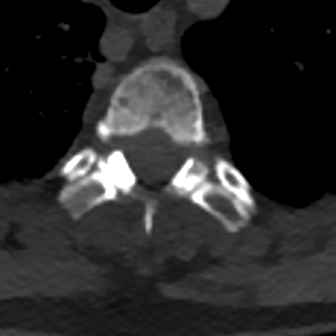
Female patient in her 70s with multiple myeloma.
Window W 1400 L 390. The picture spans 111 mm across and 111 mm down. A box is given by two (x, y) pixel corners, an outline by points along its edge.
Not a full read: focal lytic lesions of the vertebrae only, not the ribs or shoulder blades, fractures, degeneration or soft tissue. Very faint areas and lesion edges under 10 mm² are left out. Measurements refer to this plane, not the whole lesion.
Transverse CT image centered on the spine, 40 keV virtual monoenergetic image; low-dose, no contrast.
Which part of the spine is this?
Thoracic spine.
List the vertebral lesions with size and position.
- 9 x 4 mm focal lytic lesion, at (158, 71)-(180, 87).